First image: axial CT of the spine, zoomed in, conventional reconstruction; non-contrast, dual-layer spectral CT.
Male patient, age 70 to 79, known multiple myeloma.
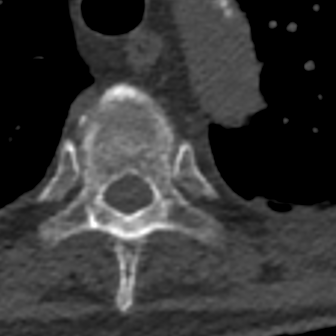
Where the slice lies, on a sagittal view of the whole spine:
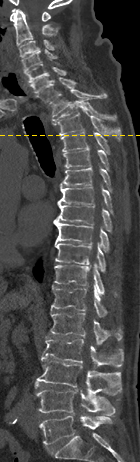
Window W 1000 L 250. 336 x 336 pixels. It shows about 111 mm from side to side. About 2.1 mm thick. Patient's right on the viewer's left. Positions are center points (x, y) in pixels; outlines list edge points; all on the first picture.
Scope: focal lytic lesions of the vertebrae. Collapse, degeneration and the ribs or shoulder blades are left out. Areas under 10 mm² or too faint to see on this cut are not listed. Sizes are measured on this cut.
Levels in the slice: T3 and T4.
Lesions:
No lytic lesion was outlined on this cut.